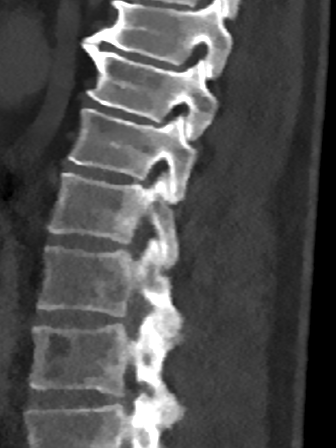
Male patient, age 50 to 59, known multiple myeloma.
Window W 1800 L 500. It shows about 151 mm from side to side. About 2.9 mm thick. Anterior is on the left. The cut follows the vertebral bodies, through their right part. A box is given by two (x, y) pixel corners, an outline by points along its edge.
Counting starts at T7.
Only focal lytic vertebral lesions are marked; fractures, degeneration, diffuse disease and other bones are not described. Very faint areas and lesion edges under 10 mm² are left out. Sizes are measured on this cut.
Sagittal CT reformat of the spine, 40 keV virtual monoenergetic image; low-dose technique without contrast.
Vertebrae in view: T7 to L2.
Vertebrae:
T7: (164, 0)-(239, 17); T8: (86, 0)-(230, 77); T9: (84, 42)-(216, 138); T10: (69, 109)-(198, 202); T11: (48, 173)-(178, 266); T12: (38, 240)-(180, 337); L1: (32, 315)-(177, 424); L2: (25, 394)-(159, 447)
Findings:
[{"label": "osteolytic lesion", "size": "8 x 7 mm", "location": "(106, 285)-(122, 300)"},
{"label": "osteolytic lesion", "size": "13 x 10 mm", "location": "outline (54, 333) (68, 339) (70, 341) (70, 348) (67, 349) (67, 355) (58, 355) (49, 359) (49, 335)"}]